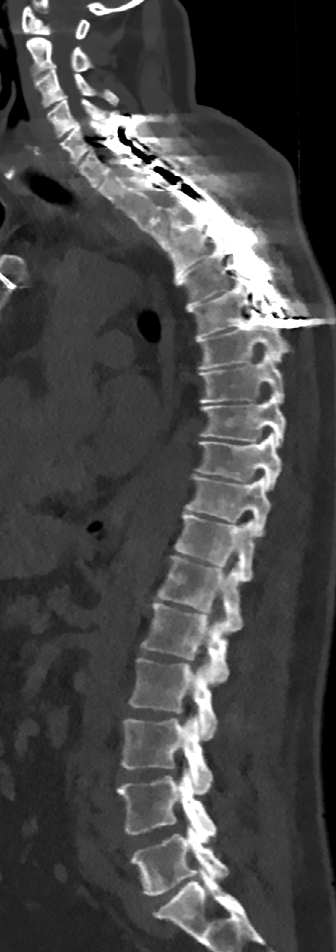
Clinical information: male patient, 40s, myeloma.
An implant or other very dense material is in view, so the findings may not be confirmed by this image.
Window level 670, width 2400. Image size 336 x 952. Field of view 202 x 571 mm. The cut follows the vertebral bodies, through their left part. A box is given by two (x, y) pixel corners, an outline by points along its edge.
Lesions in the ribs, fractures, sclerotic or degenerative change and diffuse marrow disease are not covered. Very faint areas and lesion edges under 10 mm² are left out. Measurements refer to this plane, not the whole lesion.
Sagittal reconstruction of a spine CT, 40 keV virtual monoenergetic image; unenhanced low-dose dual-energy scan.
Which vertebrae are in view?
The image shows C1 to L5.
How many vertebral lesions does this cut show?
No lytic lesion is recorded on this cut.